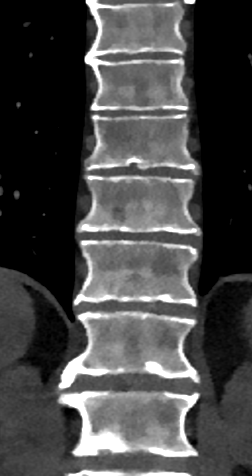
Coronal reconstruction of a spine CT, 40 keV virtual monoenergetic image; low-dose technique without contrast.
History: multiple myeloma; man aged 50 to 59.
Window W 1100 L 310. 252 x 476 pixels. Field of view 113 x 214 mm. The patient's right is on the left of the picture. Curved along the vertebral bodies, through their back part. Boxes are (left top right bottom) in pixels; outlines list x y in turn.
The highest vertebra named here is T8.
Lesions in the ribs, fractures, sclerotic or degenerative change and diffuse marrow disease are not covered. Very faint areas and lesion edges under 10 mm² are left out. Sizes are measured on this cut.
The image shows T8 to L3.
Spine lesions on this image:
| Label | Size on this cut | Position |
|---|---|---|
| focal lytic lesion | 8 x 6 mm | (112 208 125 221) |